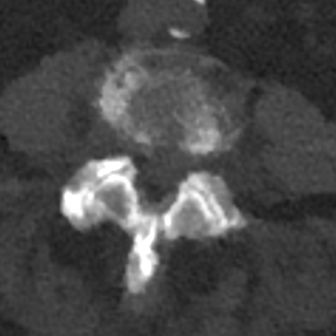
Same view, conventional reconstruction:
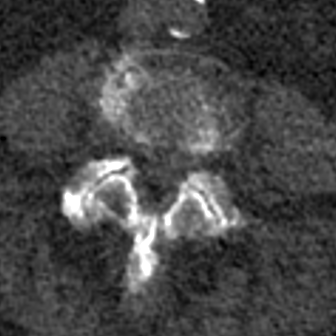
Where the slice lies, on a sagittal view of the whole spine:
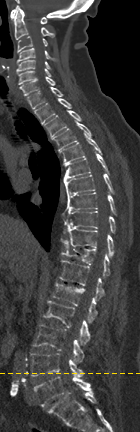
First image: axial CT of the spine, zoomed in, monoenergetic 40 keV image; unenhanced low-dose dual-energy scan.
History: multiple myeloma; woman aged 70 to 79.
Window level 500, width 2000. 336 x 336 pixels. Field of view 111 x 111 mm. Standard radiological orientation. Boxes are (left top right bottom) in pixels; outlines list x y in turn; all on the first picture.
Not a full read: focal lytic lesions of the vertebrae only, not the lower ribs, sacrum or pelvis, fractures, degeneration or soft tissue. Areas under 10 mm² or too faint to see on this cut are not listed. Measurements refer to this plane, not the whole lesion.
Levels in the slice: L4 and L5.
The vertebra's cross-section is at (80 49 243 292).
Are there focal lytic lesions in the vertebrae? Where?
Lytic lesion, 12 x 7 mm, at (202 66 235 92).
In all, one lytic lesion on this image.